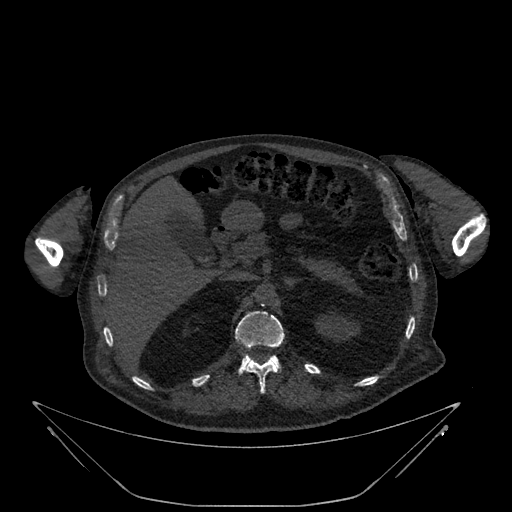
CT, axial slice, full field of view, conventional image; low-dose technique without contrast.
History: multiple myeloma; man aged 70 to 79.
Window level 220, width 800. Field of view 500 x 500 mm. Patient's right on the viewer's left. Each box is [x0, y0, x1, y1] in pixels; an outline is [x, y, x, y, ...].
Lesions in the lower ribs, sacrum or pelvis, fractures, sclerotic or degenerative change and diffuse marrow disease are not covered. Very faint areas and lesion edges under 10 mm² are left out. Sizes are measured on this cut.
The slice lies in the thoracic and lumbar spine.
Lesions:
No lytic lesion was outlined on this cut.